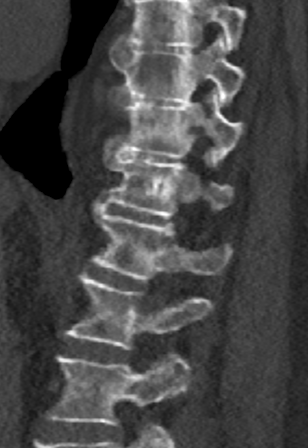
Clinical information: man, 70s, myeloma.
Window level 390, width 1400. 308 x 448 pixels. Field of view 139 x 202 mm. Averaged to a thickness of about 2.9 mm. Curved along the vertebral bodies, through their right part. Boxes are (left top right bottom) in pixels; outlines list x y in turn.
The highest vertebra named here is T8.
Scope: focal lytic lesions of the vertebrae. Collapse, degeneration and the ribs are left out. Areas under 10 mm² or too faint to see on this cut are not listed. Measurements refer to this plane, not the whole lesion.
Sagittal CT reformat of the spine, standard (polyenergetic) image; low-dose technique without contrast.
Vertebrae in view: T8 to L3.
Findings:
- 10 x 8 mm osteolytic lesion, at (146 9 164 30); about 160 HU inside.
- 19 x 12 mm osteolytic lesion, at (135 55 173 83); about 110 HU inside.
- 8 x 5 mm osteolytic lesion, at (118 248 129 266).
- 4 x 3 mm osteolytic lesion, at (96 324 104 332).